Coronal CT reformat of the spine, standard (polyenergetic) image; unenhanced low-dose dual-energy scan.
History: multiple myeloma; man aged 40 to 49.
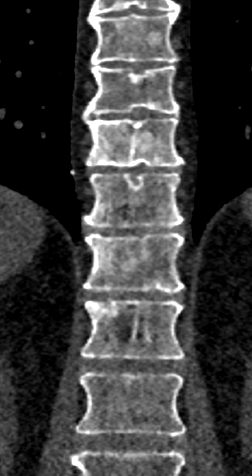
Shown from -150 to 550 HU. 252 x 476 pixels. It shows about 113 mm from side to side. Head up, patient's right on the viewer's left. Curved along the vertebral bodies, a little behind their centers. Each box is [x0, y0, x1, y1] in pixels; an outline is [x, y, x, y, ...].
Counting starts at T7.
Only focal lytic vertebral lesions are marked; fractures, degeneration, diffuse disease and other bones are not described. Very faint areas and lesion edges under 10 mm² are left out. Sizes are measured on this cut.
The image shows T7 to L3.
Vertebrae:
T7: [90, 0, 177, 15]; T8: [89, 14, 177, 63]; T9: [85, 67, 177, 115]; T10: [86, 119, 183, 166]; T11: [85, 173, 182, 226]; T12: [83, 233, 184, 292]; L1: [81, 301, 184, 359]; L2: [76, 372, 184, 435]; L3: [72, 452, 184, 475]
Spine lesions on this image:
[{"label": "lytic lesion", "size": "0.8 x 0.4 cm", "location": "[110, 208, 127, 218]"},
{"label": "lytic lesion", "size": "1.3 x 1.0 cm", "location": "[110, 314, 132, 342]"}]